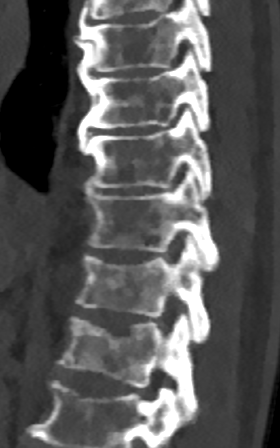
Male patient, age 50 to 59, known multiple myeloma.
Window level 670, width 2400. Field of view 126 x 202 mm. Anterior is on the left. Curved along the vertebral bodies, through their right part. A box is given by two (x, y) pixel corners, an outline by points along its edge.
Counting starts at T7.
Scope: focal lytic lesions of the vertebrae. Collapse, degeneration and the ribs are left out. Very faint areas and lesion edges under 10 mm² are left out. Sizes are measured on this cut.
Sagittal CT reformat of the spine, virtual monoenergetic reconstruction at 40 keV; low-dose technique without contrast.
Vertebrae in view: T7 to L2.
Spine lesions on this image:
6 x 3 mm focal osteolytic lesion, at (124, 1)-(133, 10).
24 x 16 mm focal osteolytic lesion, in 2 parts (size of the first), outline (151, 27) (156, 27) (157, 32) (150, 37) (150, 42) (144, 52) (150, 56) (147, 62) (124, 62) (121, 41) (107, 42) (105, 34) (109, 28) (115, 29) (117, 36) (120, 37) (124, 28) (135, 28) (137, 31) (141, 31) and (105, 48)-(119, 65).
24 x 13 mm focal osteolytic lesion, in 3 parts (size of the first), outline (164, 91) (167, 91) (167, 94) (171, 96) (171, 103) (164, 103) (161, 97) (154, 99) (154, 119) (142, 117) (137, 121) (128, 121) (122, 117) (120, 113) (122, 108) (141, 108) (145, 105) (145, 92) (154, 93) (158, 96), outline (117, 83) (136, 83) (143, 88) (141, 91) (130, 95) (126, 99) (120, 99) (113, 91) (113, 85) and (160, 108)-(169, 120).
33 x 19 mm focal osteolytic lesion, outline (163, 134) (169, 135) (169, 143) (177, 151) (177, 155) (169, 157) (171, 164) (167, 169) (161, 172) (147, 170) (147, 166) (154, 164) (152, 162) (134, 158) (131, 161) (134, 181) (118, 180) (115, 163) (117, 150) (113, 149) (107, 155) (105, 146) (122, 140) (143, 140) (151, 143) (150, 150) (156, 153) (164, 145).
28 x 20 mm focal osteolytic lesion, outline (116, 200) (147, 200) (150, 203) (147, 210) (156, 212) (160, 216) (157, 226) (153, 227) (153, 224) (146, 219) (139, 219) (137, 221) (140, 224) (137, 226) (146, 234) (157, 235) (159, 237) (158, 245) (146, 245) (138, 230) (131, 233) (118, 233) (109, 239) (107, 238) (113, 228) (113, 215) (109, 210).
18 x 11 mm focal osteolytic lesion, in 2 parts (size of the first), outline (126, 271) (131, 271) (133, 275) (141, 278) (145, 278) (147, 275) (158, 276) (160, 272) (162, 272) (164, 279) (160, 279) (158, 283) (143, 283) (141, 290) (137, 295) (133, 295) (126, 286) (124, 280) and (96, 266)-(119, 277).
5 x 3 mm focal osteolytic lesion, at (75, 343)-(83, 351).
11 x 8 mm focal osteolytic lesion, at (103, 355)-(126, 371).
38 x 20 mm focal osteolytic lesion, outline (63, 402) (74, 402) (72, 410) (82, 414) (82, 420) (92, 418) (94, 404) (117, 402) (133, 411) (133, 426) (123, 431) (107, 431) (104, 443) (99, 446) (91, 444) (88, 433) (84, 435) (83, 444) (73, 443) (73, 438) (69, 435) (57, 438) (50, 426) (64, 411) (61, 408).